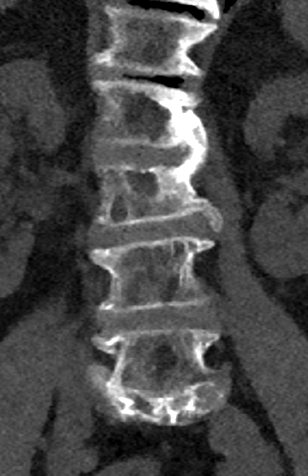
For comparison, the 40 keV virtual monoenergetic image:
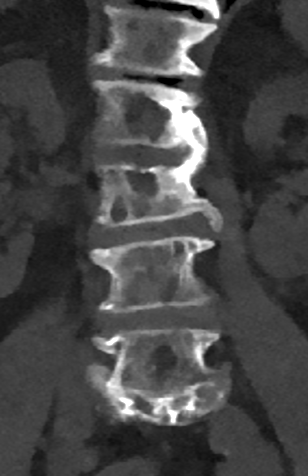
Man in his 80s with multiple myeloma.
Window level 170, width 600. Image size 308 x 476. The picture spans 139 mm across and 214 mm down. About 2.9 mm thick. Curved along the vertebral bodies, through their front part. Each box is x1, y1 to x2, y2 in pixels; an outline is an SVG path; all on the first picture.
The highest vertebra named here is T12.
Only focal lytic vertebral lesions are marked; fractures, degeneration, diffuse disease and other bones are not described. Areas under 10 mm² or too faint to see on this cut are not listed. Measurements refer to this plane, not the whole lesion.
First image: coronal reconstruction of a spine CT, 80 keV virtual monoenergetic image; low-dose technique without contrast.
The image shows T12 to L5.
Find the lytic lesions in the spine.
22 x 18 mm focal lytic lesion, outline M137 93H142L154 101L160 109L168 112L164 129L155 139H150L144 133L134 134L128 129L124 116L126 111L124 104L128 98Z. Focal lytic lesion, 11 x 8 mm, at x1=110 y1=198 x2=127 y2=221. 16 x 10 mm focal lytic lesion, at x1=126 y1=171 x2=157 y2=195. 12 x 5 mm focal lytic lesion, at x1=162 y1=278 x2=177 y2=300. 14 x 11 mm focal lytic lesion, at x1=152 y1=345 x2=177 y2=375.
Summary: five focal lytic lesions. Largest: 22 x 18 mm.